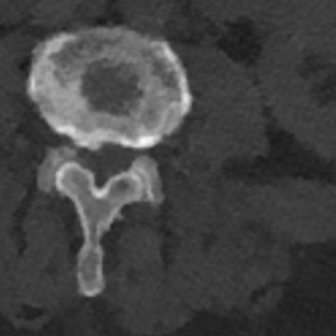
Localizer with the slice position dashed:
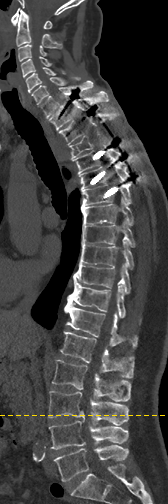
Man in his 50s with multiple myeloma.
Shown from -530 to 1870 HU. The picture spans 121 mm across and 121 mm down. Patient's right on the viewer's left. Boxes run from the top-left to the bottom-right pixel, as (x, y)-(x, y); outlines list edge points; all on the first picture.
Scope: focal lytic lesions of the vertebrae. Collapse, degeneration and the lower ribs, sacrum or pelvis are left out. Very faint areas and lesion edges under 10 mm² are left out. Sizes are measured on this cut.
First image: spine CT, axial close-up, 40 keV virtual monoenergetic image; low-dose technique without contrast.
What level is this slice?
Levels in the slice: L3 and L4.
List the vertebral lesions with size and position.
No lytic lesion is recorded on this cut.